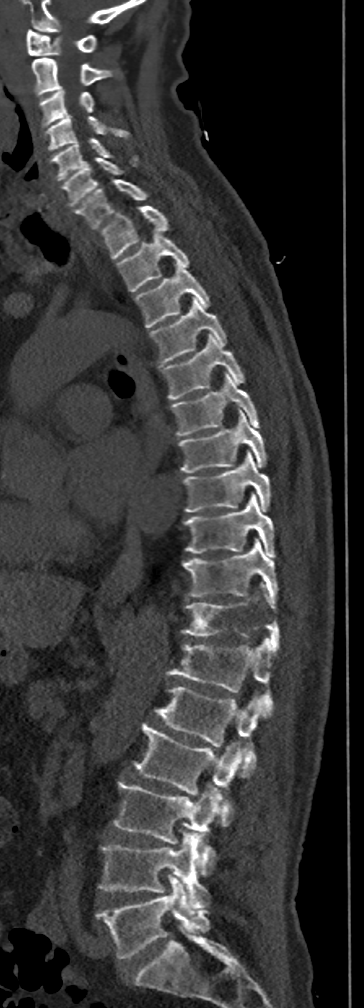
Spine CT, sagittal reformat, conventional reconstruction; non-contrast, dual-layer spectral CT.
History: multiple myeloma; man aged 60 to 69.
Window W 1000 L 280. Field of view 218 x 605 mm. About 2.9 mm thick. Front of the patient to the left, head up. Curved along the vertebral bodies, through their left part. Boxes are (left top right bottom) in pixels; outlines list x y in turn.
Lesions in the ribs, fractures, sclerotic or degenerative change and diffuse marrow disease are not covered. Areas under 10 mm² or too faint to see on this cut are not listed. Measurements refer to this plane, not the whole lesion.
Levels shown: C1 to L5.
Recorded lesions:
[{"label": "osteolytic lesion", "size": "8 x 5 mm", "location": "(95 209 105 217)"},
{"label": "osteolytic lesion", "size": "13 x 10 mm", "location": "(183 406 202 422)"},
{"label": "osteolytic lesion", "size": "9 x 6 mm", "location": "(214 488 224 501)"},
{"label": "osteolytic lesion", "size": "15 x 8 mm", "location": "(208 566 221 589)"},
{"label": "osteolytic lesion", "size": "24 x 15 mm", "location": "(211 607 247 631)"},
{"label": "osteolytic lesion", "size": "12 x 10 mm", "location": "(191 651 207 670)"},
{"label": "osteolytic lesion", "size": "11 x 7 mm", "location": "(219 653 233 667)"},
{"label": "osteolytic lesion", "size": "11 x 8 mm", "location": "(173 754 187 767)"}]